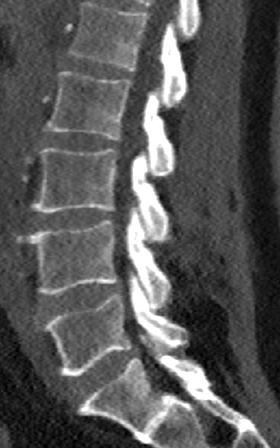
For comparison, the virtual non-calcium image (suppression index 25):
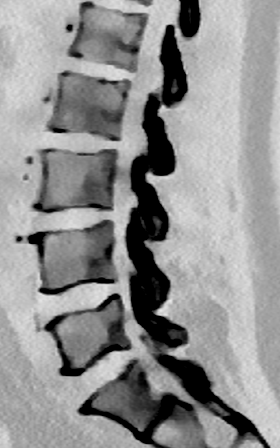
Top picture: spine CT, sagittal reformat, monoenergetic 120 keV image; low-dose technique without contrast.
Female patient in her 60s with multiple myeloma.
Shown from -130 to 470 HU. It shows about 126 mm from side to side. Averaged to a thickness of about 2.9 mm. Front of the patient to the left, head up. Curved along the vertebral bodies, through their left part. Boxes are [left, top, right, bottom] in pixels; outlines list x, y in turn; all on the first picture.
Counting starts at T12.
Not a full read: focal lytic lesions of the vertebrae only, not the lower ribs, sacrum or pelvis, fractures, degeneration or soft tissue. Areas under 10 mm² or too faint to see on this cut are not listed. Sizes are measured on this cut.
The image shows T12 to L5.
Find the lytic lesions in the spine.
No lytic lesion is recorded on this cut.